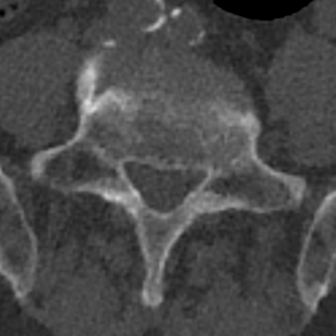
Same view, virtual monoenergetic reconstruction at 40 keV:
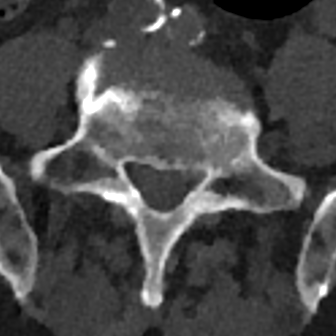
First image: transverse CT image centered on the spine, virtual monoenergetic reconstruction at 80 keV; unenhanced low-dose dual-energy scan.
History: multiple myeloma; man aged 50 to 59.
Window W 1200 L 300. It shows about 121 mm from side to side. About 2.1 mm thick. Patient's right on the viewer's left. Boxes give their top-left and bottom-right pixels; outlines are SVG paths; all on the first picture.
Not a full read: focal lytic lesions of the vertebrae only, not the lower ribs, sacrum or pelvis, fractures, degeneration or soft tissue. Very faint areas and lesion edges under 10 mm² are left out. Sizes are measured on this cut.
The slice lies in the lumbar spine.
The slice passes through L5.
L5 lies at x1=29 y1=61 x2=305 y2=307.
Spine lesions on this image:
| Label | Size on this cut | Position |
|---|---|---|
| lytic lesion | 1.0 x 0.7 cm | seen as 2 separate areas, of which the first was measured, x1=45 y1=153 x2=66 y2=178 and x1=72 y1=152 x2=82 y2=179 |